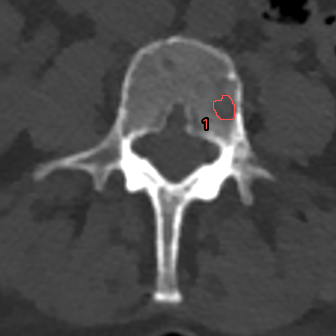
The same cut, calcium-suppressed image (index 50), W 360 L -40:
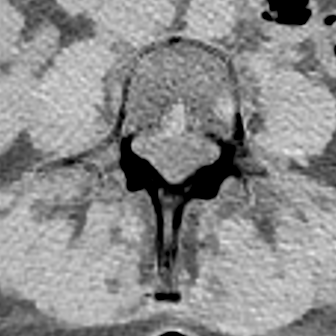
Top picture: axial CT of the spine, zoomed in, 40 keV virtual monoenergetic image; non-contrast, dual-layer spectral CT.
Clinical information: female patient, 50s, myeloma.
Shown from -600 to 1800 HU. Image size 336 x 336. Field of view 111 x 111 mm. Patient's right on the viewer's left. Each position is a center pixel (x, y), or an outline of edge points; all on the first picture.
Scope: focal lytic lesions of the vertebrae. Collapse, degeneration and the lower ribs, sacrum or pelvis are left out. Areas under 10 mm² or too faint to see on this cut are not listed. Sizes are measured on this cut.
The slice lies in the lumbar spine.
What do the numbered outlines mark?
1. 8 mm osteolytic lesion, at center (223, 107).